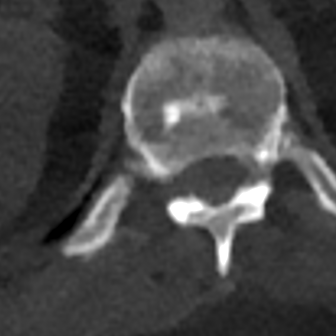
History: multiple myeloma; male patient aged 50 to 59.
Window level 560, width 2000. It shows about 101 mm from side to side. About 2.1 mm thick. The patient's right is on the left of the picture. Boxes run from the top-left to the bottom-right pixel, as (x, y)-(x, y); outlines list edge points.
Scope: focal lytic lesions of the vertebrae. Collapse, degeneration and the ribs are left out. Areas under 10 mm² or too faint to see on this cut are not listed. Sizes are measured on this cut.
Axial CT slice, enlarged on the vertebra, virtual monoenergetic reconstruction at 40 keV; low-dose technique without contrast.
Thoracic spine.
Level: T12.
T12 lies at (124, 38)-(286, 274).
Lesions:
No lytic lesion was outlined on this cut.